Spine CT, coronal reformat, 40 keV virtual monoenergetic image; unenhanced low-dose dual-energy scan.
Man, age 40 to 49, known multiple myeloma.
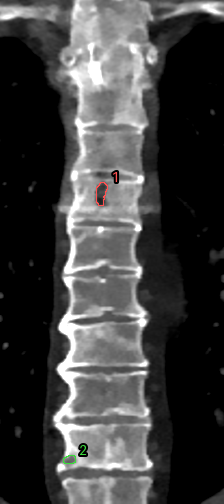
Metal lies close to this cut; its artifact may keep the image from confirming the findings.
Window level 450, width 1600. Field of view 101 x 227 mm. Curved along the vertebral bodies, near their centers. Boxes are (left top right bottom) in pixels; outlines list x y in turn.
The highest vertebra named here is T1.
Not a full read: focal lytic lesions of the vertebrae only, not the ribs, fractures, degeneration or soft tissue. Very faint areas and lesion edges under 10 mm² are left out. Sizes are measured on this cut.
The image shows T1 to T11.
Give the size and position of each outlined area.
1. Focal osteolytic lesion, 10 x 4 mm, at (97 183 106 204).
2. Focal osteolytic lesion, 5 x 3 mm, at (64 456 74 462).